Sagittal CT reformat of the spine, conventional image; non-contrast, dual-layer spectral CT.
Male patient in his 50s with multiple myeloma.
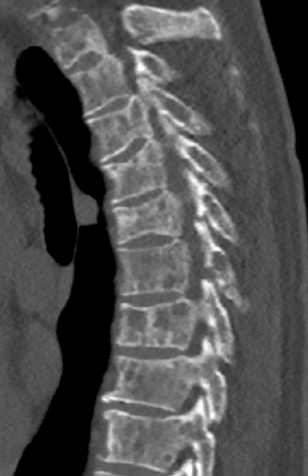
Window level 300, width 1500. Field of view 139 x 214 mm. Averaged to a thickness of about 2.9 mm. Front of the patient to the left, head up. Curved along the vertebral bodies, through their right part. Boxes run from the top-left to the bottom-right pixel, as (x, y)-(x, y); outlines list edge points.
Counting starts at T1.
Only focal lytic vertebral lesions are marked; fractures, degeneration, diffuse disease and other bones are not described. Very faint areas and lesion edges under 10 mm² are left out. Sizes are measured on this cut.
Vertebrae in view: T1 to T11.
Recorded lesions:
1.4 x 1.0 cm osteolytic lesion, outline (58, 31) (63, 31) (69, 36) (71, 41) (82, 42) (84, 45) (80, 49) (73, 50) (72, 57) (63, 57) (62, 54) (71, 47) (71, 43) (69, 41) (58, 40). Osteolytic lesion, 0.7 x 0.3 cm, at (82, 74)-(90, 87). 0.8 x 0.4 cm osteolytic lesion, at (119, 117)-(128, 134). Osteolytic lesion, 1.3 x 0.9 cm, at (121, 168)-(145, 193). Osteolytic lesion, 0.7 x 0.5 cm, at (164, 275)-(176, 287). 1.0 x 0.8 cm osteolytic lesion, at (127, 310)-(144, 330). Osteolytic lesion, 1.0 x 0.6 cm, at (155, 310)-(169, 329). Osteolytic lesion, 0.7 x 0.6 cm, at (173, 303)-(185, 316). 0.6 x 0.4 cm osteolytic lesion, seen as 2 separate areas, of which the first was measured, (136, 374)-(144, 385) and (125, 369)-(133, 379). 0.6 x 0.4 cm osteolytic lesion, at (99, 445)-(107, 457). 1.0 x 0.4 cm osteolytic lesion, seen as 2 separate areas, of which the first was measured, (134, 440)-(143, 460) and (124, 425)-(131, 436).
Total: eleven osteolytic lesions.